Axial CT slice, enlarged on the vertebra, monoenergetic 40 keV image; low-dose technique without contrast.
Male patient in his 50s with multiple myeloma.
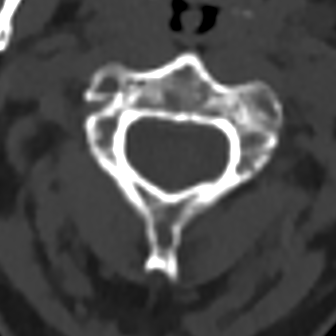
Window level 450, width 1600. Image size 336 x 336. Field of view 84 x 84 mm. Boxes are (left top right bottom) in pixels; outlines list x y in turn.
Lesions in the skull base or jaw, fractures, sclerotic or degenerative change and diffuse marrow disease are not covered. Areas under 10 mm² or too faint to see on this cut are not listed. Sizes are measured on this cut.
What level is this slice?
Level: C2.
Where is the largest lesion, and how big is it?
12 by 10 mm lytic lesion, outline (185 67 191 71 191 78 177 86 181 96 189 103 198 100 200 95 194 91 198 85 205 85 210 95 186 111 170 111 162 102 165 91 172 87 177 71).
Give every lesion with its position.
- 5 by 4 mm lytic lesion, at (99 77 117 92).
- 6 by 4 mm lytic lesion, at (99 118 117 138).
- 12 by 10 mm lytic lesion, outline (185 67 191 71 191 78 177 86 181 96 189 103 198 100 200 95 194 91 198 85 205 85 210 95 186 111 170 111 162 102 165 91 172 87 177 71).
- 5 by 4 mm lytic lesion, at (243 132 262 146).
- 9 by 4 mm lytic lesion, outline (257 89 265 90 277 114 275 119 251 98).